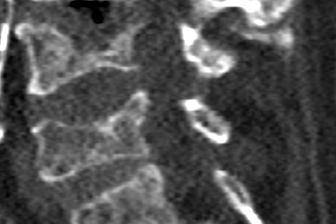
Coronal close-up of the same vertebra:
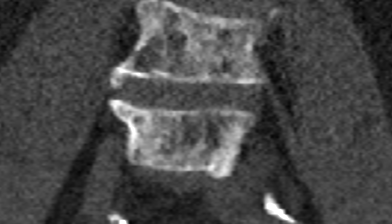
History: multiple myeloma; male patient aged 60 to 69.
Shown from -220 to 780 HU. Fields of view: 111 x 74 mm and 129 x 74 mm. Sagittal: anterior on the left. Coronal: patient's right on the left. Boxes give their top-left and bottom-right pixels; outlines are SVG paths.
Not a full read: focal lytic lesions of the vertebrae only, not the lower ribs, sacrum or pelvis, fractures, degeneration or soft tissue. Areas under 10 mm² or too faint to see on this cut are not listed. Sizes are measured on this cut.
Spine CT, one level in sagittal and coronal reformats, standard (polyenergetic) image; non-contrast, dual-layer spectral CT.
The pictures show the lumbar spine.
The pictures are centered on L5. Also in view: L3 and L4.
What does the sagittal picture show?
[{"label": "focal lytic lesion", "size": "24 x 14 mm", "location": "in 2 parts (size of the first), outline M50 123L67 130L79 127L97 131L102 134L103 141L97 142L92 148H87L83 159L74 158L71 150L64 148V153L53 155L52 164L39 168V157L45 151L42 130Z and x1=57 y1=162 x2=67 y2=174"}]
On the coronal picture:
[{"label": "focal lytic lesion", "size": "23 x 15 mm", "location": "outline M171 10L177 13L178 18L169 28V34L171 35L175 30L179 37L183 35L186 37L181 50L183 66L176 62V53L170 47V42L164 34L162 46L154 50L157 56L154 67L148 72L141 67L138 69L134 65L135 51L145 47L152 37H160L164 34V26L170 20Z"},
{"label": "focal lytic lesion", "size": "6 x 4 mm", "location": "x1=214 y1=61 x2=231 y2=72"},
{"label": "focal lytic lesion", "size": "16 x 13 mm", "location": "x1=182 y1=110 x2=222 y2=153"}]